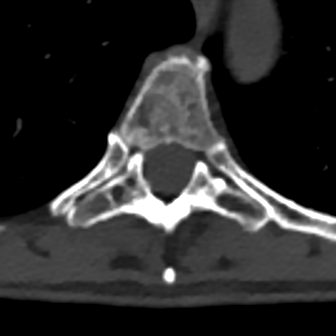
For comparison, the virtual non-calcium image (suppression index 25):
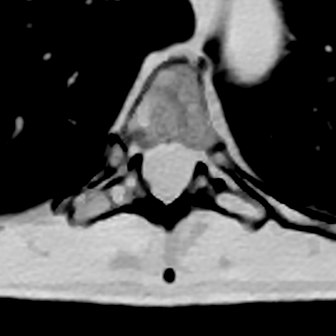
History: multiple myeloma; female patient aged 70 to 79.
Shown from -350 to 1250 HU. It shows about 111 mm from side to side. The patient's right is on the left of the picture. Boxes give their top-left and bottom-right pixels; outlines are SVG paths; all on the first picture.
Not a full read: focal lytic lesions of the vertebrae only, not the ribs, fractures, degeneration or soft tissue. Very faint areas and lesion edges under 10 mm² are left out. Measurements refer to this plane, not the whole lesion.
Top picture: spine CT, axial close-up, 40 keV virtual monoenergetic image; non-contrast, dual-layer spectral CT.
The slice lies in the thoracic spine.
The slice cuts parts of T4 and T5.
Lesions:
11 by 6 mm lytic lesion, seen as 2 separate areas, of which the first was measured, x1=135 y1=96 x2=154 y2=127 and x1=155 y1=71 x2=174 y2=83.
In all, one lytic lesion on this image.